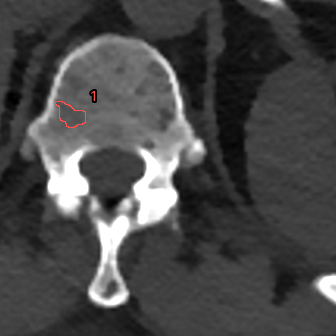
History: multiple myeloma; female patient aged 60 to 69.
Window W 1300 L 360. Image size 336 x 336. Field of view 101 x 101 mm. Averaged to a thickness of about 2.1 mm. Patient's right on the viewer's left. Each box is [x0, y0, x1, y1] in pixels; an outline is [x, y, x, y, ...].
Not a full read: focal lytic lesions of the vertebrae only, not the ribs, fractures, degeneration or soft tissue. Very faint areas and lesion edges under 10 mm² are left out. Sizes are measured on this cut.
Axial CT slice, enlarged on the vertebra, virtual monoenergetic reconstruction at 40 keV; non-contrast, dual-layer spectral CT.
Thoracic spine.
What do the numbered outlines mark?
1. 10 x 6 mm osteolytic lesion, at [56, 102, 84, 126].